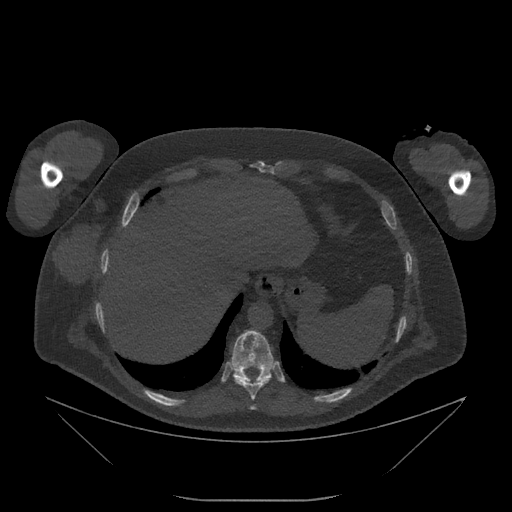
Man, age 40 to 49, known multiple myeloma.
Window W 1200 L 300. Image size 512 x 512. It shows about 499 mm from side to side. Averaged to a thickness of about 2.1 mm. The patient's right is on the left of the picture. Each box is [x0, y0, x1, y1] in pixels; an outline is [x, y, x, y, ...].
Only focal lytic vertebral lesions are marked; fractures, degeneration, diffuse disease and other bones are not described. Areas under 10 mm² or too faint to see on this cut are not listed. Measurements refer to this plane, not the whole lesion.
Axial CT slice of the trunk, virtual monoenergetic reconstruction at 80 keV; low-dose, no contrast.
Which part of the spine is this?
The slice lies in the thoracic spine.
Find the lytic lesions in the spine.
- Focal osteolytic lesion, 15 x 9 mm, at [243, 335, 253, 348].